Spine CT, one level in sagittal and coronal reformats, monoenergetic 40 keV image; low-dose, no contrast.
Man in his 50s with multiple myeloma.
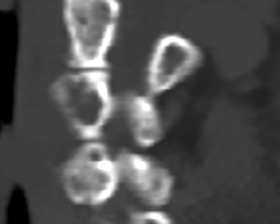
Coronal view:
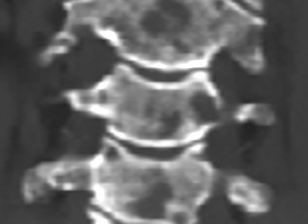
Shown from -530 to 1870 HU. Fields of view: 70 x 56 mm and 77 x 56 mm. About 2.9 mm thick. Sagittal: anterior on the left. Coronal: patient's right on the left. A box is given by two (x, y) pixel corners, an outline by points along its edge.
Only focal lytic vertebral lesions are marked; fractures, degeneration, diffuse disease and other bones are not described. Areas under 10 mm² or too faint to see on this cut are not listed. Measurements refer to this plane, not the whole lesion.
Cervical spine.
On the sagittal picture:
Focal osteolytic lesion, 12 mm, outline (69, 81) (80, 82) (85, 94) (95, 93) (101, 102) (98, 114) (91, 123) (79, 119) (75, 108) (68, 104).
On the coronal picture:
- Focal osteolytic lesion, 6 mm, at (115, 25)-(134, 42).
- Focal osteolytic lesion, partly visible, outline (159, 0) (176, 0) (187, 9) (187, 23) (176, 34) (187, 45) (186, 52) (142, 29) (141, 20) (151, 11) (161, 8).
- Focal osteolytic lesion, 8 mm, outline (195, 94) (205, 94) (211, 98) (219, 113) (218, 119) (198, 122) (193, 118) (189, 103).
- Focal osteolytic lesion, 10 mm, outline (160, 183) (168, 187) (170, 195) (161, 206) (160, 216) (151, 218) (140, 214) (138, 204) (150, 196).
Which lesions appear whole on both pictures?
The lesion at (67, 81)-(101, 123) (sagittal) is the one at (189, 94)-(219, 122) (coronal): 9 mm front to back, 8 mm side to side, 11 mm tall.